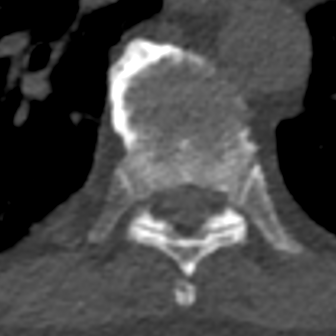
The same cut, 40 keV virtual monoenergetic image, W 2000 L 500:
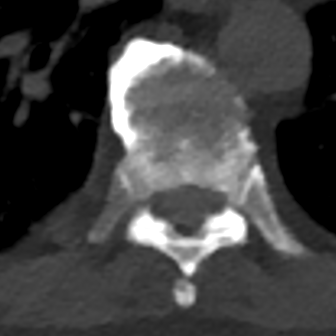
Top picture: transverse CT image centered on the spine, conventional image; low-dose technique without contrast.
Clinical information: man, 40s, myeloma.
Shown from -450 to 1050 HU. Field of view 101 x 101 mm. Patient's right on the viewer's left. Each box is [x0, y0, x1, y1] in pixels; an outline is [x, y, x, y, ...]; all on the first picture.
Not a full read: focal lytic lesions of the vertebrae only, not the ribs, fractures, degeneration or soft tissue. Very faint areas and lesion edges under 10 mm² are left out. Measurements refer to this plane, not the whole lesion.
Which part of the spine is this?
Thoracic spine.
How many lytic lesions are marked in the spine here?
No lytic lesion is recorded on this cut.